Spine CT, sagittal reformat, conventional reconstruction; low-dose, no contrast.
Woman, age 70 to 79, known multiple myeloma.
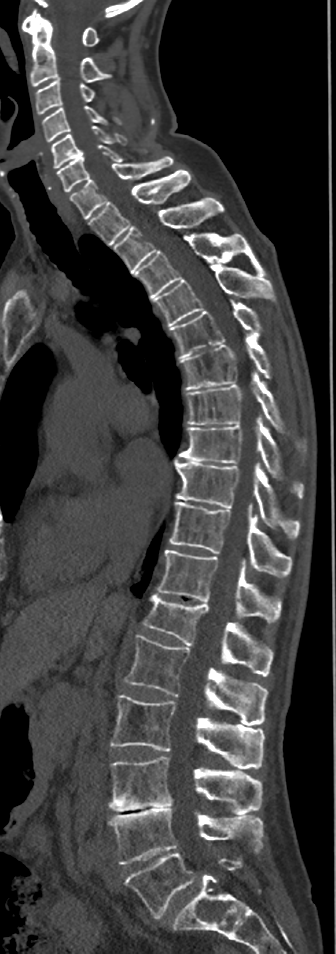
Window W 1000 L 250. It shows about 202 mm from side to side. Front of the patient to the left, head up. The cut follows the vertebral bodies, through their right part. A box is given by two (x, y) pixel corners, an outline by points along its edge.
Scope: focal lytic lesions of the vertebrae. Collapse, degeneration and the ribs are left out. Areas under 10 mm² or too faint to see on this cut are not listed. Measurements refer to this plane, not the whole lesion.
The image shows C1 to L5.
Findings:
Focal osteolytic lesion, 6 mm, at (65, 176)-(71, 183).
Focal osteolytic lesion, 6 mm, at (119, 244)-(126, 251).
Focal osteolytic lesion, 8 mm, at (134, 238)-(144, 245).
Focal osteolytic lesion, 17 mm, at (195, 241)-(220, 255); attenuation near 20 HU.
Focal osteolytic lesion, 15 mm, at (163, 298)-(181, 319).
Focal osteolytic lesion, 12 mm, at (188, 339)-(206, 347); attenuation near 0 HU.
Focal osteolytic lesion, 13 mm, at (203, 316)-(213, 336); attenuation near 0 HU.
Focal osteolytic lesion, 14 mm, at (196, 353)-(212, 374); attenuation near -40 HU.
Focal osteolytic lesion, 9 mm, at (222, 364)-(228, 378).
Focal osteolytic lesion, 14 mm, seen as 3 separate areas, of which the first was measured, (193, 396)-(199, 419), (208, 406)-(213, 417) and (215, 411)-(221, 417); attenuation near -10 HU.
Focal osteolytic lesion, 19 mm, at (179, 509)-(189, 540); attenuation near 40 HU.
Focal osteolytic lesion, 18 mm, outline (133, 705) (139, 705) (144, 710) (144, 723) (140, 725) (141, 732) (137, 734) (131, 733) (132, 728) (127, 719) (127, 716); attenuation near -30 HU.
Focal osteolytic lesion, 9 mm, at (216, 736)-(230, 749); attenuation near 50 HU.
Focal osteolytic lesion, 6 mm, at (131, 785)-(136, 793).
Focal osteolytic lesion, 7 mm, at (245, 787)-(254, 798).